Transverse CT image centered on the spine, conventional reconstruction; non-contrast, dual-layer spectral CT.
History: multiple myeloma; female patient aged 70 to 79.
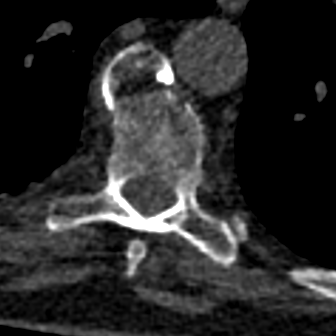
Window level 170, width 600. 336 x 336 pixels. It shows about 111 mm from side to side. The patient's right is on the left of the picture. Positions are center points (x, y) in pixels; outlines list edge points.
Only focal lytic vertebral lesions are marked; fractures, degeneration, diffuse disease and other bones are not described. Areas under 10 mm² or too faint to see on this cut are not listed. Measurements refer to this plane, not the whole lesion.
The slice lies in the thoracic spine.
Levels in the slice: T8 and T9.
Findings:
16 x 9 mm focal lytic lesion, at center (137, 83).
Total: one focal lytic lesion.